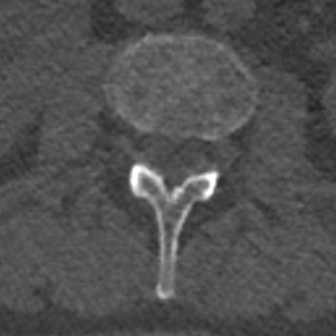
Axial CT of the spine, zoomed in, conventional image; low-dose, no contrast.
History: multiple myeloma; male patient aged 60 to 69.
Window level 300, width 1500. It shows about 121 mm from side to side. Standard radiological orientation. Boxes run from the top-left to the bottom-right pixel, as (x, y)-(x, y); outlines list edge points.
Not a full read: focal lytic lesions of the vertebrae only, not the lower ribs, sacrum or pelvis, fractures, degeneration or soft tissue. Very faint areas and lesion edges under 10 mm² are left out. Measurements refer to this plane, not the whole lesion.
Lumbar spine.
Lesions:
Osteolytic lesion, 6 x 5 mm, at (127, 86)-(144, 101). Osteolytic lesion, 8 x 6 mm, at (216, 97)-(236, 112).
Total: two osteolytic lesions.